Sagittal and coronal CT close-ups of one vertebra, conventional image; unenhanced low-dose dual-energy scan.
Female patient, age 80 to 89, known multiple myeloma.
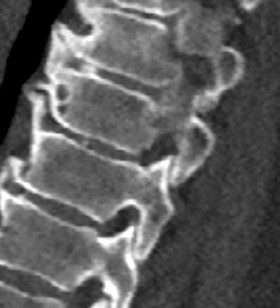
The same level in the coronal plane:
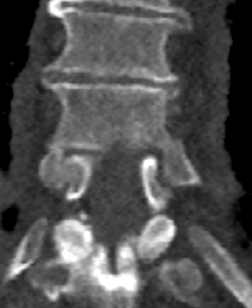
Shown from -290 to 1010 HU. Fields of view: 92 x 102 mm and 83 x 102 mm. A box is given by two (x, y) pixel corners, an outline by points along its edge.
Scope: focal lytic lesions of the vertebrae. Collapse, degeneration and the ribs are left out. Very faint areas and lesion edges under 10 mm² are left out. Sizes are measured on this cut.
Thoracic spine.
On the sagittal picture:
Osteolytic lesion, 6 mm, at (123, 97)-(141, 113).
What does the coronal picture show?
6 mm osteolytic lesion, at (67, 91)-(80, 107). 8 mm osteolytic lesion, at (44, 266)-(69, 283). Osteolytic lesion, 8 mm, at (140, 257)-(161, 268).
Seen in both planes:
Sagittal (123, 97)-(141, 113) matches coronal (67, 91)-(80, 107); AP 6 mm, transverse 4 mm, craniocaudal 5 mm.